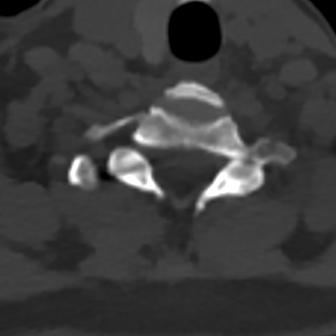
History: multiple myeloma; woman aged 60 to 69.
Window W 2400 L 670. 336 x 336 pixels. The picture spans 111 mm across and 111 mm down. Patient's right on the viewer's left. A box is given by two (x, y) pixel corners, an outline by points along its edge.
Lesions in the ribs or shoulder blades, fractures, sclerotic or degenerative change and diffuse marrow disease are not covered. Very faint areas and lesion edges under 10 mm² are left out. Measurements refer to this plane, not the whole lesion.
Transverse CT image centered on the spine, 40 keV virtual monoenergetic image; non-contrast, dual-layer spectral CT.
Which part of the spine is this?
Cervical and thoracic spine.
Vertebra: (86, 108)-(294, 206).
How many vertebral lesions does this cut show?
No lytic lesion is recorded on this cut.